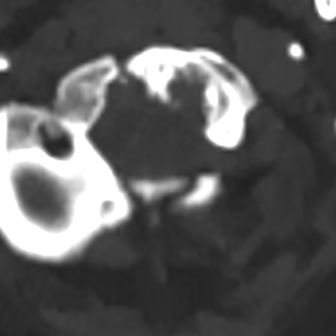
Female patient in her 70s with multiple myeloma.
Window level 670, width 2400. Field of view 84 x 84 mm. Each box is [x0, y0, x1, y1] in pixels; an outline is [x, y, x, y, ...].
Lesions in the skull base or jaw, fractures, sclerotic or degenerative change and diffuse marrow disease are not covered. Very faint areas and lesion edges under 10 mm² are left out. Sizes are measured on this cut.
Spine CT, axial close-up, 40 keV virtual monoenergetic image; non-contrast, dual-layer spectral CT.
The slice cuts parts of C1 and C2.
Recorded lesions:
No lytic lesion was outlined on this cut.